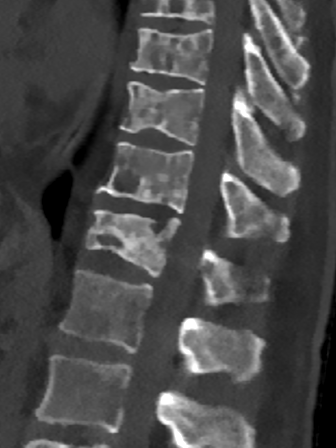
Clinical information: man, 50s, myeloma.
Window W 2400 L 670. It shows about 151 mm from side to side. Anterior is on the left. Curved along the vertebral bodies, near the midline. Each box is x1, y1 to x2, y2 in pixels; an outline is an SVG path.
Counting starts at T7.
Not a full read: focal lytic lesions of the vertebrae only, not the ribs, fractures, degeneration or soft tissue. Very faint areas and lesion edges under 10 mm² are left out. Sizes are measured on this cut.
Sagittal CT reformat of the spine, monoenergetic 40 keV image; low-dose, no contrast.
Levels shown: T7 to L3.
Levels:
T7: x1=277 y1=0 x2=304 y2=15
T8: x1=140 y1=0 x2=308 y2=98
T9: x1=131 y1=29 x2=304 y2=138
T10: x1=121 y1=81 x2=297 y2=195
T11: x1=97 y1=143 x2=289 y2=242
T12: x1=86 y1=210 x2=269 y2=303
L1: x1=60 y1=270 x2=263 y2=380
L2: x1=36 y1=356 x2=254 y2=447
L3: x1=25 y1=440 x2=106 y2=447
Spine lesions on this image:
Lytic lesion, partly visible, seen as 3 separate areas, x1=140 y1=0 x2=156 y2=12, x1=168 y1=0 x2=182 y2=12 and x1=197 y1=0 x2=206 y2=12. Lytic lesion, 1.2 x 0.8 cm, seen as 2 separate areas, of which the first was measured, x1=149 y1=51 x2=171 y2=69 and x1=183 y1=44 x2=193 y2=49. Lytic lesion, 1.2 x 1.0 cm, at x1=114 y1=169 x2=139 y2=192. Lytic lesion, 1.2 x 0.4 cm, at x1=97 y1=235 x2=121 y2=245.
Total: four lytic lesions.